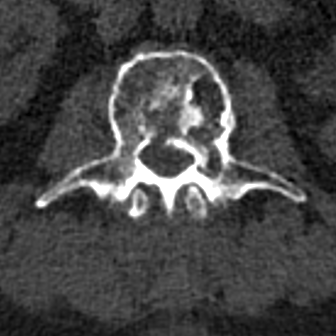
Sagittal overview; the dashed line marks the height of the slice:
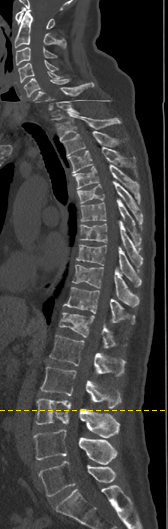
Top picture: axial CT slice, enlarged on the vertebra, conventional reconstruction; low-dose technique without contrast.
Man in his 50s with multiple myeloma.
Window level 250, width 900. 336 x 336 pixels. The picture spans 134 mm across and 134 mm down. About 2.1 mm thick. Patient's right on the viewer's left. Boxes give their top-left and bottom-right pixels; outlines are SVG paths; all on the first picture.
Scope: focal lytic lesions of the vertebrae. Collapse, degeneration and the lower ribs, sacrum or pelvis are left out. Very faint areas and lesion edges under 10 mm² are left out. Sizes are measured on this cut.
The slice cuts parts of L2 and L3.
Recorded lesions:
Focal osteolytic lesion, 0.6 x 0.4 cm, at x1=116 y1=105 x2=125 y2=117. Focal osteolytic lesion, 0.7 x 0.4 cm, at x1=121 y1=79 x2=136 y2=95. 2.1 x 1.1 cm focal osteolytic lesion, in 3 parts (size of the first), x1=194 y1=77 x2=222 y2=127, x1=145 y1=99 x2=179 y2=139 and x1=189 y1=126 x2=210 y2=144. 0.7 x 0.5 cm focal osteolytic lesion, at x1=207 y1=156 x2=220 y2=173. Focal osteolytic lesion, 1.3 x 0.4 cm, at x1=236 y1=167 x2=266 y2=178.
In all, five focal osteolytic lesions on this image. Largest: 2.1 x 1.1 cm.